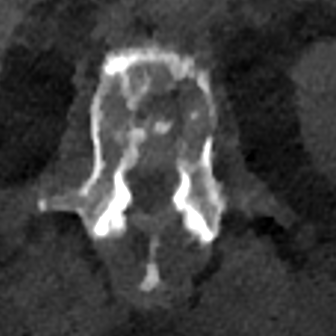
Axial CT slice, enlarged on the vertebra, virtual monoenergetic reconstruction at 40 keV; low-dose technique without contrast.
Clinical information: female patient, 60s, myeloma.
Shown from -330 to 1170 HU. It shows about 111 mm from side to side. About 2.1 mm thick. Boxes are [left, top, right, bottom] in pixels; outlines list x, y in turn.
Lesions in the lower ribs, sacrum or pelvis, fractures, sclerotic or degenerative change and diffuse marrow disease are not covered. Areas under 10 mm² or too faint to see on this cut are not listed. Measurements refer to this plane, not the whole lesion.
Thoracic and lumbar spine.
The vertebra's cross-section is at [37, 48, 226, 241].
Findings:
3.1 x 2.5 cm focal lytic lesion, seen as 3 separate areas, of which the first was measured, outline [183, 78, 195, 81, 201, 89, 211, 132, 194, 160, 188, 157, 188, 144, 183, 136, 176, 141, 176, 156, 172, 162, 144, 160, 138, 147, 148, 134, 167, 133, 173, 120, 151, 113, 136, 124, 135, 112, 151, 93, 169, 92], [103, 84, 131, 126] and [103, 138, 122, 171].
In all, one focal lytic lesion on this image.